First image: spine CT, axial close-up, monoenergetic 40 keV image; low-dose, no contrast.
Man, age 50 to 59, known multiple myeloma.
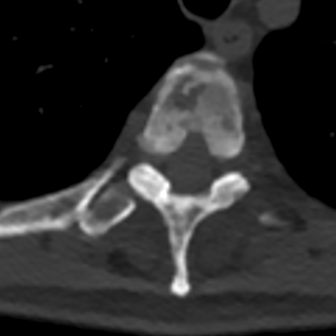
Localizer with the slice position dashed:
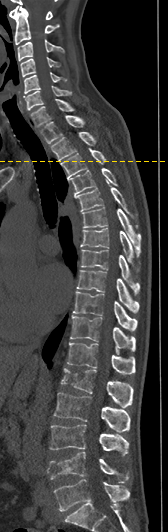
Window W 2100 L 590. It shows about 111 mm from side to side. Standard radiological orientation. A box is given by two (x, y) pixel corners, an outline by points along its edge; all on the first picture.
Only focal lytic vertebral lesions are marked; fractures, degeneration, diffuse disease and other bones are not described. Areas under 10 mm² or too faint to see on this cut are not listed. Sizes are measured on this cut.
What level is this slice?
The slice cuts parts of T3 and T4.
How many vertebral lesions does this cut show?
One focal lytic lesion.
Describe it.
Focal lytic lesion, 12 by 6 mm, outline (201, 85) (204, 89) (196, 97) (195, 103) (189, 104) (184, 109) (172, 105) (172, 97) (175, 94) (180, 93) (186, 96) (192, 88).